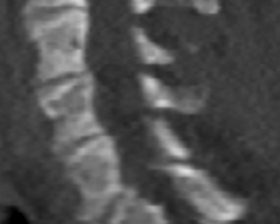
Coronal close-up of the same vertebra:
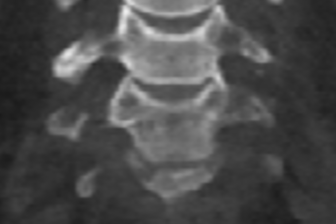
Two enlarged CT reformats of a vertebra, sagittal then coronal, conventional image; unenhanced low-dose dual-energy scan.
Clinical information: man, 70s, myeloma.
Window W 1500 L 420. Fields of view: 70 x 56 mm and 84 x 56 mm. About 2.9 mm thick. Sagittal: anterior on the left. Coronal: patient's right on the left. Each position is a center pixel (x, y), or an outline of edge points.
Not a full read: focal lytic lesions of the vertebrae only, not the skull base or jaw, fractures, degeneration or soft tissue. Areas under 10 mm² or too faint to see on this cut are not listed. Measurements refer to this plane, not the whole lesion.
Region: cervical spine.
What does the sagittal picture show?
No lytic lesion is recorded on this cut.
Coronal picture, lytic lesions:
No focal lytic lesion is marked on this image.